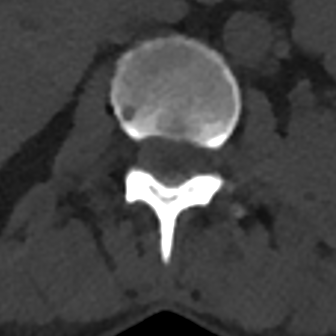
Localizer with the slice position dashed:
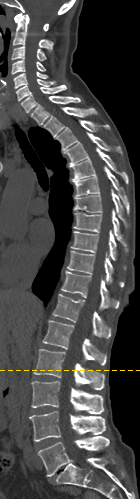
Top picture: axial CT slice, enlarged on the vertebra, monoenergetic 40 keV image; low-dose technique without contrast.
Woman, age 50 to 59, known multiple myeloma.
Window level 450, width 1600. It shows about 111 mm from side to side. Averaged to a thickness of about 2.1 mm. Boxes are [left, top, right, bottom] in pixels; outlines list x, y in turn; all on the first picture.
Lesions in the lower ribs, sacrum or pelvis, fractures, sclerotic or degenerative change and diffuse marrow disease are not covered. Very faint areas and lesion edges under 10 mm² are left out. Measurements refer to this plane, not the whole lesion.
Level: L2.
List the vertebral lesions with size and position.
Lytic lesion, 5 by 4 mm, at [123, 106, 134, 120].
In all, one lytic lesion on this image.